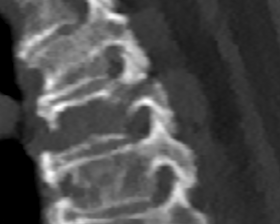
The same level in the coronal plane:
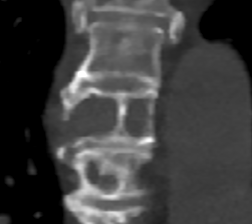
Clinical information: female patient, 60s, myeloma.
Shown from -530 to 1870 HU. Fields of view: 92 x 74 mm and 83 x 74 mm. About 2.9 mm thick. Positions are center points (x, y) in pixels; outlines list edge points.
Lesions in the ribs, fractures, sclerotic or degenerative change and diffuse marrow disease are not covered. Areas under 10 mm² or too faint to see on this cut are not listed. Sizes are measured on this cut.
Spine CT, one level in sagittal and coronal reformats, monoenergetic 40 keV image; low-dose technique without contrast.
The pictures show the thoracic spine.
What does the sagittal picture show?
Focal osteolytic lesion, 3.0 x 1.3 cm, outline (94, 99) (125, 105) (125, 118) (118, 132) (93, 132) (63, 150) (52, 150) (44, 146) (46, 135) (61, 127) (58, 116) (62, 112) (68, 108) (85, 106).
Focal osteolytic lesion, 1.4 x 0.7 cm, outline (68, 174) (72, 177) (71, 183) (82, 187) (86, 193) (92, 186) (98, 188) (98, 199) (91, 201) (86, 195) (73, 199) (66, 195) (61, 182).
Focal osteolytic lesion, 1.1 x 0.6 cm, at center (134, 174).
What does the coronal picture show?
Focal osteolytic lesion, 0.5 x 0.3 cm, at center (116, 39).
Focal osteolytic lesion, 0.6 x 0.4 cm, seen as 2 separate areas, of which the first was measured, center (143, 60) and center (148, 42).
Focal osteolytic lesion, 1.8 x 1.3 cm, seen as 2 separate areas, of which the first was measured, center (92, 116) and center (135, 117).
Focal osteolytic lesion, 1.1 x 0.6 cm, outline (92, 162) (100, 175) (111, 175) (115, 179) (115, 183) (110, 188) (102, 188) (91, 180) (87, 165).
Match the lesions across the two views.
Sagittal center (79, 187) matches coronal center (101, 175); AP 12 mm, transverse 9 mm, craniocaudal 9 mm.